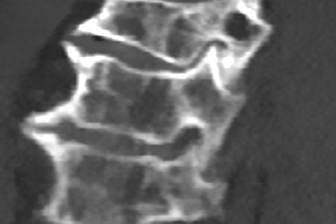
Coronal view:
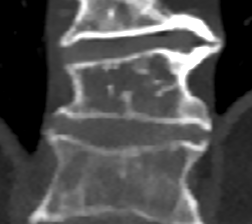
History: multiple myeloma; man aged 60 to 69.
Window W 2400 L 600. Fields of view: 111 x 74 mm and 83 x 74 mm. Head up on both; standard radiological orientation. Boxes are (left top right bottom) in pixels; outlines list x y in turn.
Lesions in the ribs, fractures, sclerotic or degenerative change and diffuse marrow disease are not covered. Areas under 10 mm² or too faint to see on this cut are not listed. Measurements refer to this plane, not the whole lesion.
Sagittal and coronal CT close-ups of one vertebra, monoenergetic 40 keV image; low-dose technique without contrast.
Region: thoracic spine.
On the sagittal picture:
Osteolytic lesion, 12 mm, seen as 2 separate areas, of which the first was measured, outline (137 3 140 3 144 10 141 17 144 35 140 38 127 32 119 32 114 22 118 16 131 15 128 5 134 8) and outline (179 19 184 19 193 30 180 33 189 51 182 51 172 56 169 52 169 36 175 21).
Osteolytic lesion, 9 mm, outline (234 14 244 16 248 26 254 28 246 38 237 38 228 32 228 20).
Osteolytic lesion, 27 mm, seen as 2 separate areas, of which the first was measured, outline (115 68 121 72 120 78 123 81 139 79 140 90 145 89 153 79 167 83 168 96 173 100 173 123 164 129 163 134 137 129 130 122 129 106 134 98 109 85) and outline (200 79 209 84 209 91 206 99 198 103 189 95 189 88).
Osteolytic lesion, 10 mm, at (68 190 85 219).
Osteolytic lesion, 12 mm, outline (84 156 93 156 97 160 103 158 105 165 102 174 90 180 72 176).
Osteolytic lesion, partly visible, outline (136 166 144 168 141 186 155 185 164 203 157 200 145 202 137 200 127 207 139 213 135 223 124 223 121 213 123 207 113 200 114 192 111 186 116 181 125 179 130 169).
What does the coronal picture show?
- Osteolytic lesion, 33 mm, outline (156 55 163 57 175 80 172 84 162 84 150 76 149 84 159 88 155 91 156 96 177 89 171 113 165 115 159 110 149 113 137 109 129 90 119 94 124 108 121 113 104 112 88 105 90 97 84 91 81 77 86 69 108 70 130 64 136 73 145 75 150 70 150 59).
- Osteolytic lesion, 14 mm, outline (80 151 86 153 86 162 80 167 80 177 73 188 65 188 65 183 58 178 64 168 75 166 73 157).
- Osteolytic lesion, 10 mm, outline (180 148 184 148 187 154 180 174 173 175 159 166 160 154 163 151 172 154).
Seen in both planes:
Sagittal (71 156 105 180) matches coronal (159 148 187 175); AP 11 mm, transverse 9 mm, craniocaudal 9 mm.